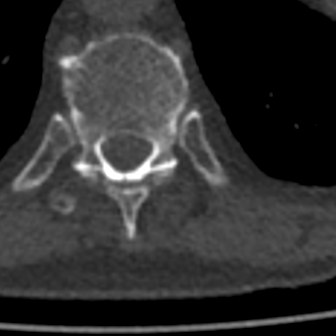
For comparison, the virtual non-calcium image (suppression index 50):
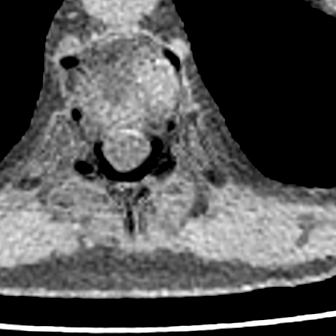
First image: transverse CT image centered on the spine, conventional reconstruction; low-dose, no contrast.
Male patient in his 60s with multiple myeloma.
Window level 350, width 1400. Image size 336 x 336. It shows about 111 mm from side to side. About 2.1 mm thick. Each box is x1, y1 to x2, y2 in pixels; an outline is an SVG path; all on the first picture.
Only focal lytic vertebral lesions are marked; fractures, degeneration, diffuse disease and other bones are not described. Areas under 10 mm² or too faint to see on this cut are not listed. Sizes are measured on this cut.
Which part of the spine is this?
Thoracic spine.
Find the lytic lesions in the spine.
No lytic lesion is recorded on this cut.